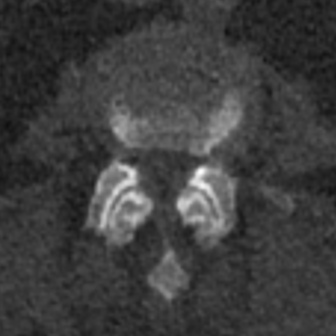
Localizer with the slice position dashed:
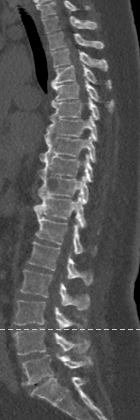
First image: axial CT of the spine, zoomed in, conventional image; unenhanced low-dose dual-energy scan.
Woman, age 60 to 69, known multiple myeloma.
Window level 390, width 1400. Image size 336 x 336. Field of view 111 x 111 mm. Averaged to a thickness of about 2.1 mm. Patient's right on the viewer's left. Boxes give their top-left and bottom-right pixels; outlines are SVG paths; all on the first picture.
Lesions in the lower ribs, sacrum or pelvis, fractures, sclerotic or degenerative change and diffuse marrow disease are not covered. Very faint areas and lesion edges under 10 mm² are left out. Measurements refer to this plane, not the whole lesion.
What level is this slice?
Levels in the slice: L3 and L4.
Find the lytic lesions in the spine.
No lytic lesion is recorded on this cut.